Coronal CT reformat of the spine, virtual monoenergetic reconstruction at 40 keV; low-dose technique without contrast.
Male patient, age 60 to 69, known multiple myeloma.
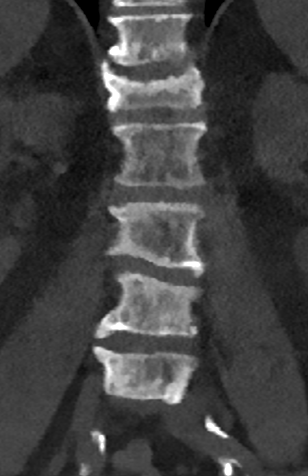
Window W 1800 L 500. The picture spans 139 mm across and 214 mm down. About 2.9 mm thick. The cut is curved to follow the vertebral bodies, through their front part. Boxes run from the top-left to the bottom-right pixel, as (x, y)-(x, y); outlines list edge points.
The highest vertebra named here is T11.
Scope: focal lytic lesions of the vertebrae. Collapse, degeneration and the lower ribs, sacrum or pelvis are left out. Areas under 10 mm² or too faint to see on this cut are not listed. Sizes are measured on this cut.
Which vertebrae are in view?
Vertebrae in view: T11 to L5.
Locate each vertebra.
T11: (114, 0)-(183, 5)
T12: (108, 13)-(189, 65)
L1: (101, 63)-(204, 111)
L2: (114, 123)-(204, 185)
L3: (109, 204)-(203, 270)
L4: (95, 274)-(196, 337)
L5: (95, 348)-(194, 402)
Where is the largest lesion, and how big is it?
Focal osteolytic lesion, 2.5 x 1.7 cm, at (138, 216)-(182, 257).
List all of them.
- Focal osteolytic lesion, 2.5 x 1.7 cm, at (138, 216)-(182, 257).
- Focal osteolytic lesion, 1.6 x 0.8 cm, outline (138, 294) (141, 295) (143, 301) (145, 296) (147, 302) (149, 301) (149, 298) (152, 298) (150, 301) (149, 327) (149, 318) (145, 317) (141, 322) (140, 306) (138, 304) (134, 305) (134, 296).
- Focal osteolytic lesion, 1.6 x 1.3 cm, at (144, 354)-(174, 386).